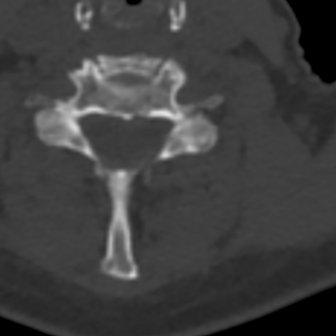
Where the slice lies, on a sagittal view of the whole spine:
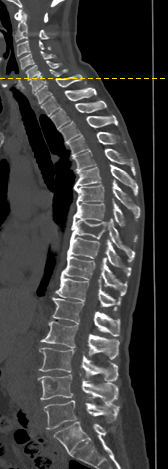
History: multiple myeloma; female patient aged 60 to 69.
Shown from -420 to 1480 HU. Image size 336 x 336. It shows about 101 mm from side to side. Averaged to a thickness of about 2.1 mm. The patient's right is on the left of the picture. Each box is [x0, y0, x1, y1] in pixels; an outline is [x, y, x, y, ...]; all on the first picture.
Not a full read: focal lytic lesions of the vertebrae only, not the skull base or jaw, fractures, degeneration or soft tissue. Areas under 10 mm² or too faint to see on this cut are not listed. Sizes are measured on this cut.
First image: spine CT, axial close-up, standard (polyenergetic) image; low-dose technique without contrast.
The slice cuts parts of C5, C6 and C7.
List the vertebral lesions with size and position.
No lytic lesion was outlined on this cut.